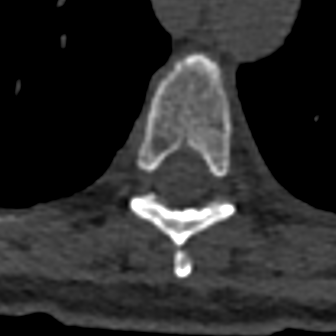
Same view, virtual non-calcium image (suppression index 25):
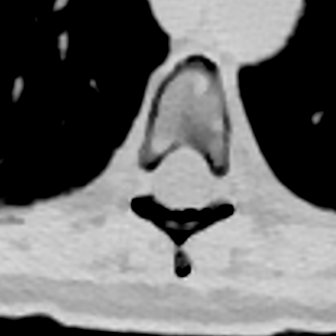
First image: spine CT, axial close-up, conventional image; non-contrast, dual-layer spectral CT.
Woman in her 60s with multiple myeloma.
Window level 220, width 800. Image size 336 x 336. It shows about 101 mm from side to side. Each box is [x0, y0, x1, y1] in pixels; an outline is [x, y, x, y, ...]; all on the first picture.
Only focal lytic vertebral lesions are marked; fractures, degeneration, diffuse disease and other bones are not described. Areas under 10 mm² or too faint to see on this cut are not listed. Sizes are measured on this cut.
Thoracic spine.
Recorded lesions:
- Focal osteolytic lesion, 6 mm, at [151, 137, 169, 152].